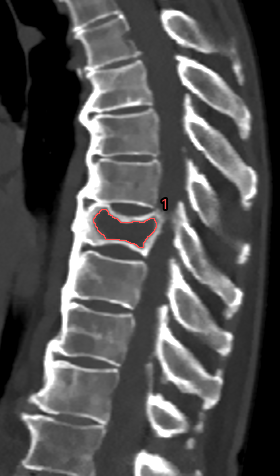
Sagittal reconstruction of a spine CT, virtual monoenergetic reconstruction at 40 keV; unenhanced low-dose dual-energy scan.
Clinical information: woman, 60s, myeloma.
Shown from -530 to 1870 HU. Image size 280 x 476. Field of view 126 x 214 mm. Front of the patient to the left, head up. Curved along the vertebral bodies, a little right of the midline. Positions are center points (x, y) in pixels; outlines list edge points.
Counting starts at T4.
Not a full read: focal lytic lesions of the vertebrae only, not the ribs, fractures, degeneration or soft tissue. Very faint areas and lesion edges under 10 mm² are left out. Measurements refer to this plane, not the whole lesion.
The image shows T4 to L1.
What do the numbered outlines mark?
1. Focal osteolytic lesion, 2.8 x 1.4 cm, outline (102, 210) (105, 210) (108, 215) (120, 223) (144, 223) (153, 219) (155, 226) (142, 242) (142, 246) (126, 239) (106, 238) (94, 221).